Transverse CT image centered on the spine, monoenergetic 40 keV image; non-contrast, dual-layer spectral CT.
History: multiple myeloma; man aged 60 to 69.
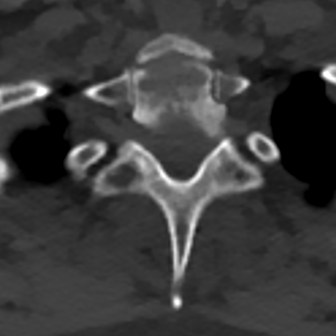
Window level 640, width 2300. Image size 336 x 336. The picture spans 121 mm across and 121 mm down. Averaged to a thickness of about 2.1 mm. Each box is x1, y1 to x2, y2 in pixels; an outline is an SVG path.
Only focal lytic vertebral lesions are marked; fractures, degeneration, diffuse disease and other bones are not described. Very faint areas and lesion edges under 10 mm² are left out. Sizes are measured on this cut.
Cervical and thoracic spine.
Levels in the slice: C7, T1 and T2.
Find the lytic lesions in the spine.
1.9 x 0.8 cm osteolytic lesion, at x1=139 y1=72 x2=189 y2=95.
Total: one osteolytic lesion.